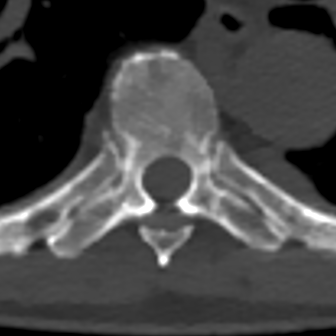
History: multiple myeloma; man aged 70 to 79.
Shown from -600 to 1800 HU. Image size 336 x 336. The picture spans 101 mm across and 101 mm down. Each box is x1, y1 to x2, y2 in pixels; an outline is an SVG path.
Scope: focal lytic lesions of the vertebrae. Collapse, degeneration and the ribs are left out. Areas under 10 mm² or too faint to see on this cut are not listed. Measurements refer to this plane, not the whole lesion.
Axial CT slice, enlarged on the vertebra, virtual monoenergetic reconstruction at 40 keV; low-dose technique without contrast.
Thoracic spine.
The vertebra's cross-section is at x1=47 y1=50 x2=284 y2=257.
Spine lesions on this image:
No lytic lesion was outlined on this cut.